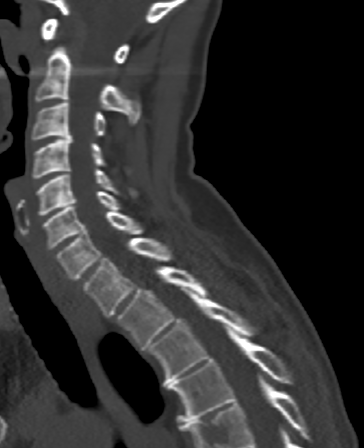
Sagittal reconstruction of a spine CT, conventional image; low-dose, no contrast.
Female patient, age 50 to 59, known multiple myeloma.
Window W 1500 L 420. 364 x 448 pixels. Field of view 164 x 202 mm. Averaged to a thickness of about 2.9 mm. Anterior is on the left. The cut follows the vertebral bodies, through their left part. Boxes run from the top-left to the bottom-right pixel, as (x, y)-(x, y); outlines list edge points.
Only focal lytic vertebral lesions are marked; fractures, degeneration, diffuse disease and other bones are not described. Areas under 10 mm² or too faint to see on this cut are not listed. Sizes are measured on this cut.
Levels shown: C1 to T5.
Vertebrae:
C1: (42, 18)-(130, 62); C2: (36, 48)-(141, 122); C3: (31, 101)-(106, 139); C4: (33, 139)-(104, 177); C5: (38, 170)-(136, 215); C6: (44, 192)-(118, 248); C7: (57, 212)-(141, 279); T1: (83, 239)-(169, 315); T2: (118, 267)-(206, 348); T3: (148, 295)-(254, 384); T4: (168, 329)-(291, 421); T5: (181, 377)-(308, 447)
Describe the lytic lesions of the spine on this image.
14 x 11 mm lytic lesion, at (200, 421)-(228, 446).
Summary: one lytic lesion.